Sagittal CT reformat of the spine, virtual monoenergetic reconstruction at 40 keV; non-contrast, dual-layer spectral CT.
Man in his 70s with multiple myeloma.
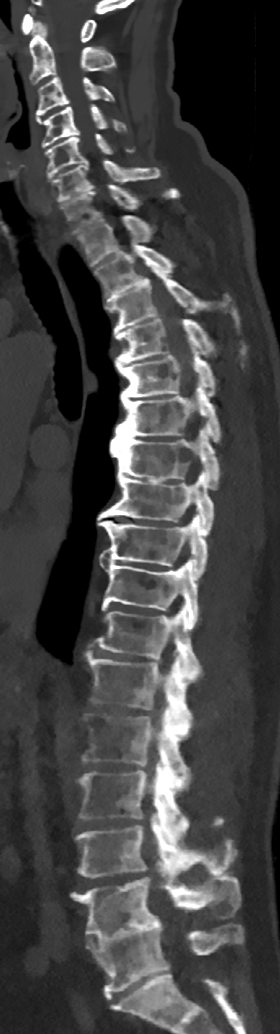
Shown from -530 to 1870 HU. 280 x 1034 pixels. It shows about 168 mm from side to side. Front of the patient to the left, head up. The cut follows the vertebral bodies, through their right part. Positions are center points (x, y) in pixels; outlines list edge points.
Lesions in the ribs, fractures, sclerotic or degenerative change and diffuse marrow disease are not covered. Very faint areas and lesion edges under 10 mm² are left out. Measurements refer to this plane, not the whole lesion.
Vertebrae in view: C1 to L5.
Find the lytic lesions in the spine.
| Finding | Size | Location |
|---|---|---|
| focal lytic lesion | 0.7 x 0.3 cm | center (37, 50) |
| focal lytic lesion | 0.5 x 0.3 cm | center (48, 88) |
| focal lytic lesion | 1.3 x 0.5 cm | center (57, 125) |
| focal lytic lesion | 1.2 x 0.8 cm | center (61, 155) |
| focal lytic lesion | 1.0 x 0.6 cm | center (67, 183) |
| focal lytic lesion | 0.5 x 0.3 cm | center (85, 216) |
| focal lytic lesion | 0.9 x 0.8 cm | center (123, 267) |
| focal lytic lesion | 0.9 x 0.5 cm | center (143, 335) |
| focal lytic lesion | 0.5 x 0.3 cm | center (163, 340) |
| focal lytic lesion | 1.3 x 0.9 cm | center (166, 371) |
| focal lytic lesion | 1.2 x 0.6 cm | center (165, 414) |
| focal lytic lesion | 0.6 x 0.4 cm | center (141, 468) |
| focal lytic lesion | 0.9 x 0.6 cm | center (168, 457) |
| focal lytic lesion | 1.0 x 0.7 cm | center (184, 455) |
| focal lytic lesion | 1.5 x 1.2 cm | center (127, 543) |
| focal lytic lesion | 0.5 x 0.4 cm | center (152, 554) |
| focal lytic lesion | 1.2 x 0.7 cm | center (147, 582) |
| focal lytic lesion | 0.8 x 0.6 cm | center (138, 623) |
| focal lytic lesion | 1.0 x 0.8 cm | center (97, 724) |
| focal lytic lesion | 0.9 x 0.7 cm | center (124, 917) |
| focal lytic lesion | 1.0 x 0.7 cm | center (118, 949) |